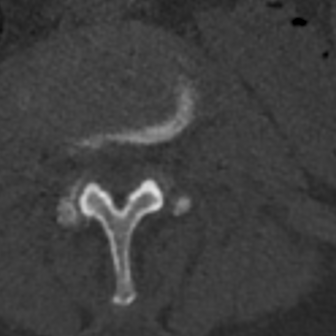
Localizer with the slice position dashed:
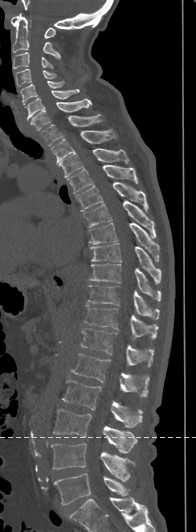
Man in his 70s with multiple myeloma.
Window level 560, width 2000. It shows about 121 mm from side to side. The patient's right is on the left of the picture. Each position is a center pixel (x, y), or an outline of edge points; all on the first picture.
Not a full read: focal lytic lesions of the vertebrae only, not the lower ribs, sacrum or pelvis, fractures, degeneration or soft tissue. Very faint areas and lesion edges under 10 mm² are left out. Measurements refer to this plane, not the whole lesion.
Top picture: spine CT, axial close-up, conventional reconstruction; non-contrast, dual-layer spectral CT.
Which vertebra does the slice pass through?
Levels in the slice: L3 and L4.
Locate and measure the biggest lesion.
No lytic lesion was outlined on this cut.